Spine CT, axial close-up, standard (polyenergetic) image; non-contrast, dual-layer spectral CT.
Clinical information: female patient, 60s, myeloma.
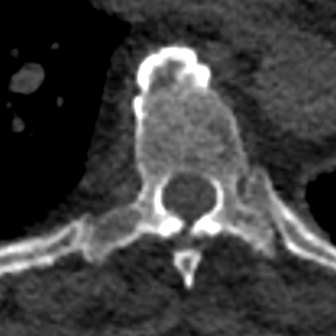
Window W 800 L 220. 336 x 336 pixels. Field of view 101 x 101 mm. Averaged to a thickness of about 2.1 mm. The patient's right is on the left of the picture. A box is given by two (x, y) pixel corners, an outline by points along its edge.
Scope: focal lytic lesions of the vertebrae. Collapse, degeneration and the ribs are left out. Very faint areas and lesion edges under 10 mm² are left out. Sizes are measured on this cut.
Thoracic spine.
Levels in the slice: T7 and T8.
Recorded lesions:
Focal lytic lesion, 7 x 4 mm, at (152, 75)-(173, 89). 14 x 7 mm focal lytic lesion, outline (218, 116) (228, 123) (229, 140) (235, 143) (235, 153) (231, 160) (224, 160) (218, 156) (223, 150) (223, 143) (218, 135) (207, 130) (207, 124).
Total: two focal lytic lesions. The largest measures 14 x 7 mm.